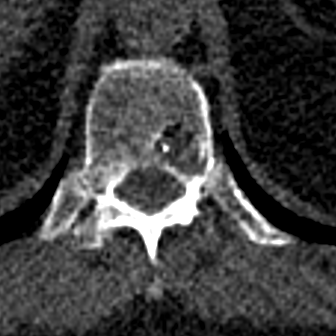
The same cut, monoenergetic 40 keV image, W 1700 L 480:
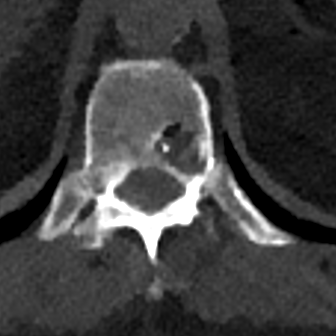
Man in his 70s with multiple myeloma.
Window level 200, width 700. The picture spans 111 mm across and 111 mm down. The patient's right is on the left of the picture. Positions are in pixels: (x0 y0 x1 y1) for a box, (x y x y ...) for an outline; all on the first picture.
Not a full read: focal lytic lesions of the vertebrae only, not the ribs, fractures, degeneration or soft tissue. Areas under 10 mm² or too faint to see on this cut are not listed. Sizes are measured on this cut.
Top picture: transverse CT image centered on the spine, conventional image; low-dose, no contrast.
Thoracic spine.
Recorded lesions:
Lytic lesion, 18 x 12 mm, at (163 123 203 172).
Summary: one lytic lesion.